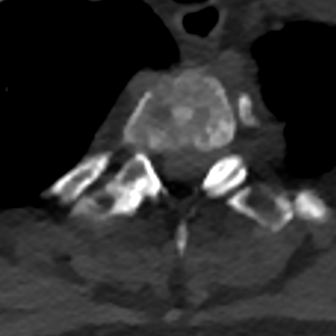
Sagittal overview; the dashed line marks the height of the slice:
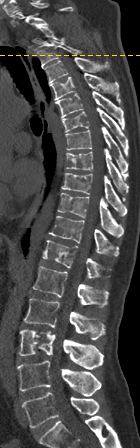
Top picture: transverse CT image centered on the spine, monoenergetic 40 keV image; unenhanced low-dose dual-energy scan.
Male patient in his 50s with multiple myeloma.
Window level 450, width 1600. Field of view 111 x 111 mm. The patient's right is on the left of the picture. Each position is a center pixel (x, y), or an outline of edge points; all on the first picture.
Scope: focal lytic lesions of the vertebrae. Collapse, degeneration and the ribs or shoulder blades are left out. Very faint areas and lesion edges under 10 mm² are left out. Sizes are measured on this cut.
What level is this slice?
Levels in the slice: T2 and T3.
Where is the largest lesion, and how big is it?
38 by 15 mm osteolytic lesion, in 3 parts (size of the first), outline (184, 60) (191, 63) (223, 60) (229, 63) (235, 69) (241, 87) (235, 105) (228, 103) (224, 87) (218, 78) (202, 76) (201, 68) (184, 68) (176, 76) (162, 75) (158, 85) (153, 90) (147, 90) (137, 100) (131, 100) (127, 96) (127, 82) (139, 69) (167, 72), center (199, 124) and center (161, 113).
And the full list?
- 38 by 15 mm osteolytic lesion, in 3 parts (size of the first), outline (184, 60) (191, 63) (223, 60) (229, 63) (235, 69) (241, 87) (235, 105) (228, 103) (224, 87) (218, 78) (202, 76) (201, 68) (184, 68) (176, 76) (162, 75) (158, 85) (153, 90) (147, 90) (137, 100) (131, 100) (127, 96) (127, 82) (139, 69) (167, 72), center (199, 124) and center (161, 113).
- 8 by 5 mm osteolytic lesion, at center (134, 171).